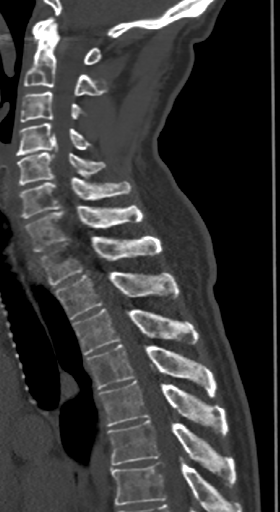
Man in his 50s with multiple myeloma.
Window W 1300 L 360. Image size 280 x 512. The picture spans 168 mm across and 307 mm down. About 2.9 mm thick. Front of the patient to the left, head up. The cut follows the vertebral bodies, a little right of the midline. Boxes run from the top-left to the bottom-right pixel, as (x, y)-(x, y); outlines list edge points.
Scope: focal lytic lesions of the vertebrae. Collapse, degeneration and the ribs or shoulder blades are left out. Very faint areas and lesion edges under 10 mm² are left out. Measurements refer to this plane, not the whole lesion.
Spine CT, sagittal reformat, conventional reconstruction; low-dose, no contrast.
Levels shown: C1 to T8.
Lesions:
| Label | Size on this cut | Position |
|---|---|---|
| focal lytic lesion | 12 by 5 mm | in 3 parts (size of the first), (42, 65)-(51, 82), (34, 74)-(41, 81) and (27, 75)-(31, 82) |
| focal lytic lesion | 6 by 4 mm | (37, 127)-(46, 133) |
| focal lytic lesion | 5 by 4 mm | in 2 parts (size of the first), (23, 162)-(29, 169) and (29, 169)-(34, 176) |
| focal lytic lesion | 9 by 7 mm | (38, 195)-(51, 206) |
| focal lytic lesion | 6 by 4 mm | (56, 219)-(62, 228) |
| focal lytic lesion | 11 by 6 mm | (59, 246)-(70, 262) |
| focal lytic lesion | 4 by 3 mm | (66, 300)-(72, 305) |
| focal lytic lesion | 13 by 9 mm | (99, 363)-(113, 383) |
| focal lytic lesion | 5 by 4 mm | (123, 435)-(129, 443) |
| focal lytic lesion | 8 by 5 mm | (142, 426)-(150, 437) |
| focal lytic lesion | 6 by 3 mm | (120, 474)-(125, 483) |
| focal lytic lesion | 7 by 5 mm | (133, 489)-(140, 499) |
| focal lytic lesion | 8 by 5 mm | (149, 486)-(157, 497) |
| focal lytic lesion | 6 by 5 mm | (155, 465)-(163, 473) |